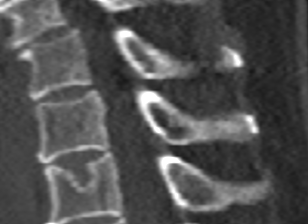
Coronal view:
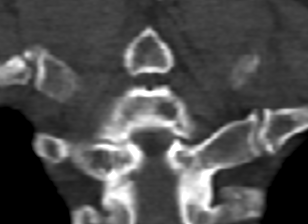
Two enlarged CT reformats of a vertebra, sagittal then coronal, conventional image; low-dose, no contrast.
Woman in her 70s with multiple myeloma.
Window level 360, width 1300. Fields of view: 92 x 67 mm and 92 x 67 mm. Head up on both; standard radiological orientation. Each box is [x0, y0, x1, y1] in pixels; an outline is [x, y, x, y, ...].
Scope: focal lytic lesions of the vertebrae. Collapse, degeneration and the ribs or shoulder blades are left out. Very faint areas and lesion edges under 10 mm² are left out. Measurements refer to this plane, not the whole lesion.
Region: cervical and thoracic spine.
Centered on T2. Also in view: C7, T1, T3 and T4.
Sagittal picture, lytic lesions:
- Lytic lesion, 12 x 4 mm, outline [153, 108, 168, 116, 170, 127, 185, 127, 186, 133, 179, 138, 171, 135, 159, 124].
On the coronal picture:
- Lytic lesion, 6 x 4 mm, at [158, 103, 176, 117].
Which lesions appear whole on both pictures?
The lesion at [153, 108, 186, 138] (sagittal) is the one at [158, 103, 176, 117] (coronal): 10 mm front to back, 6 mm side to side, 9 mm tall.